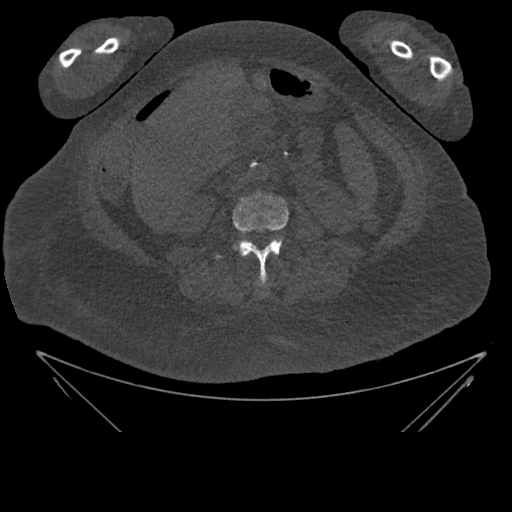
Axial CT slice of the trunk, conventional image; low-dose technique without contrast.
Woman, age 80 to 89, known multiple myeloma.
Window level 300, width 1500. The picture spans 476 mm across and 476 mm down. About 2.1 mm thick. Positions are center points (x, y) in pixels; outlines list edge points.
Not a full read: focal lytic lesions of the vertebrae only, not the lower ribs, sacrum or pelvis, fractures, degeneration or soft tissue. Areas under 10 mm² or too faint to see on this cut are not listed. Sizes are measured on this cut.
Lumbar spine.
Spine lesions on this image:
No focal lytic lesion is marked on this image.